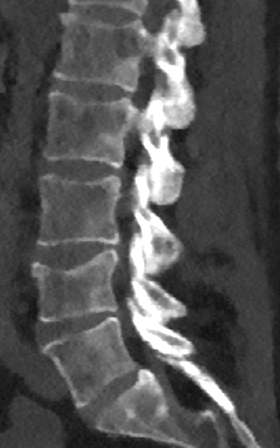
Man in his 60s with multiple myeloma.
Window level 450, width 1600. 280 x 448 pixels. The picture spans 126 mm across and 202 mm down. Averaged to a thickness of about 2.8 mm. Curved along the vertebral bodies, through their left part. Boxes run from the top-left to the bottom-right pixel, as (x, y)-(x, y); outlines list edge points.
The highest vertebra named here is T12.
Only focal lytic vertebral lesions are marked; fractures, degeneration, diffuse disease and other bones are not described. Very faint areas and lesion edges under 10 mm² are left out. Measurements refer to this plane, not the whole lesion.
Spine CT, sagittal reformat, monoenergetic 40 keV image; low-dose technique without contrast.
Levels shown: T12 to L5.
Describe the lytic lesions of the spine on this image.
| Label | Size on this cut | Position |
|---|---|---|
| osteolytic lesion | 6 by 4 mm | (79, 27)-(88, 37) |
| osteolytic lesion | 11 by 7 mm | (71, 113)-(94, 128) |